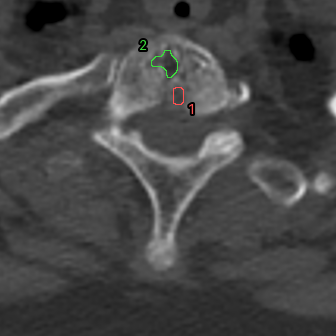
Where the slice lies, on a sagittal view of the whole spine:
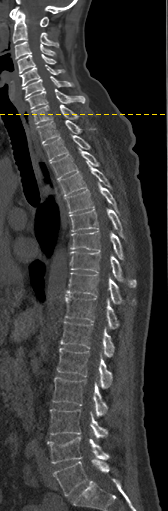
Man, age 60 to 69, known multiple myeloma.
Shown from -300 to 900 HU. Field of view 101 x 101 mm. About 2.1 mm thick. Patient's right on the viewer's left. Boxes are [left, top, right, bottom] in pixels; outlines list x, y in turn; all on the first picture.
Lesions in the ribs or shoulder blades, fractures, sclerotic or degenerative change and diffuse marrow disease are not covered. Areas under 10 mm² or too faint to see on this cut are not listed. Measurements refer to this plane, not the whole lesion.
Top picture: spine CT, axial close-up, monoenergetic 80 keV image; low-dose, no contrast.
The slice cuts parts of T1 and T2.
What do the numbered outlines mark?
1. 0.5 x 0.2 cm focal lytic lesion, at [174, 88, 182, 103].
2. Focal lytic lesion, 0.8 x 0.6 cm, outline [165, 51, 169, 51, 176, 62, 176, 69, 170, 76, 163, 66, 152, 64, 152, 61, 156, 57, 161, 57].